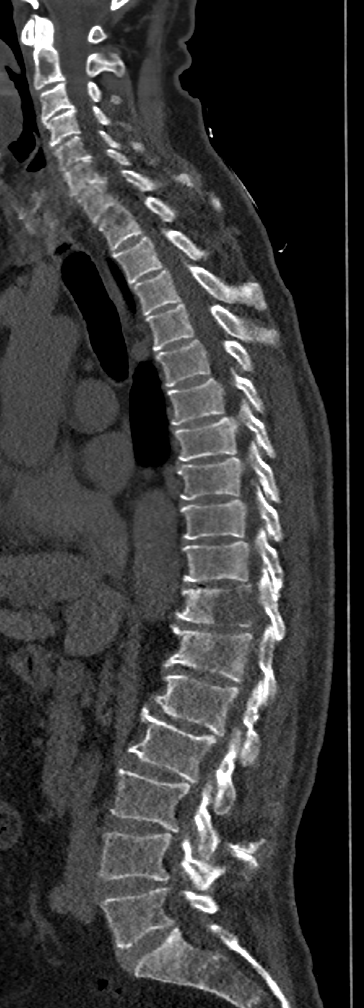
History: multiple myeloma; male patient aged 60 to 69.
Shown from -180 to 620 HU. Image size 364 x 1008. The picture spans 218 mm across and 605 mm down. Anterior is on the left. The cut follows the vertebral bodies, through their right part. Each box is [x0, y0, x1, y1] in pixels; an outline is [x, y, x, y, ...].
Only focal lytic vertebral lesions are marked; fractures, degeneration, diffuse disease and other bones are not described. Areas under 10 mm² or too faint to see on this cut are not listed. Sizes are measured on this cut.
Sagittal reconstruction of a spine CT, conventional reconstruction; low-dose technique without contrast.
Levels shown: C1 to L5.
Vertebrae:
C1: [21, 16, 106, 44]
C2: [34, 17, 124, 89]
C3: [40, 82, 120, 122]
C4: [45, 106, 109, 146]
C5: [55, 131, 142, 170]
C6: [65, 149, 129, 196]
C7: [78, 170, 192, 221]
T1: [99, 196, 220, 249]
T2: [114, 230, 202, 282]
T3: [134, 267, 265, 314]
T4: [146, 305, 277, 349]
T5: [157, 340, 252, 385]
T6: [169, 372, 264, 423]
T7: [175, 405, 275, 460]
T8: [179, 442, 278, 501]
T9: [180, 489, 282, 540]
T10: [183, 530, 282, 592]
T11: [177, 570, 285, 640]
T12: [164, 626, 277, 703]
L1: [154, 675, 261, 764]
L2: [129, 708, 239, 813]
L3: [110, 768, 252, 858]
L4: [99, 832, 256, 890]
L5: [101, 888, 217, 947]
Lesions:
| Finding | Size | Location |
|---|---|---|
| osteolytic lesion | 11 by 8 mm | [40, 59, 52, 76] |
| osteolytic lesion | 9 by 6 mm | [111, 212, 125, 224] |
| osteolytic lesion | 6 by 3 mm | [173, 313, 179, 321] |
| osteolytic lesion | 26 by 21 mm | outline [232, 589, 236, 589, 238, 595, 241, 597, 244, 592, 241, 598, 243, 600, 243, 611, 247, 617, 246, 621, 243, 623, 215, 621, 213, 615, 213, 606, 215, 604, 208, 601, 223, 592, 228, 593] |